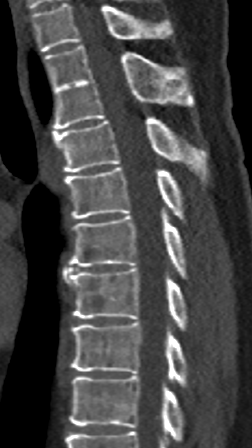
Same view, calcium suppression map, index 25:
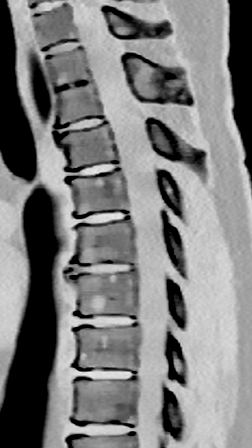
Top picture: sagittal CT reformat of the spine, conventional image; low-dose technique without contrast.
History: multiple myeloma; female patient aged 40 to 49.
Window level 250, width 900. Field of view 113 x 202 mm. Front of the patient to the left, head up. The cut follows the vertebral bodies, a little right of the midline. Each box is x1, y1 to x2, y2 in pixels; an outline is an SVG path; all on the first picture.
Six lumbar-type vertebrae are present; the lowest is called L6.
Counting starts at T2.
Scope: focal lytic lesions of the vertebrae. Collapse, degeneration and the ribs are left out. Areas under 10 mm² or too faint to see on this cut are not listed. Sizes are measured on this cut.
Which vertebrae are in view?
Levels shown: T2 to T11.
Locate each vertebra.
T2: x1=32 y1=5 x2=172 y2=50; T3: x1=45 y1=46 x2=183 y2=89; T4: x1=54 y1=83 x2=192 y2=128; T5: x1=54 y1=118 x2=205 y2=177; T6: x1=65 y1=168 x2=183 y2=218; T7: x1=70 y1=214 x2=185 y2=274; T8: x1=69 y1=269 x2=187 y2=327; T9: x1=73 y1=324 x2=187 y2=384; T10: x1=69 y1=377 x2=183 y2=438; T11: x1=65 y1=433 x2=166 y2=447
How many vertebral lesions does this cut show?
Two osteolytic lesions.
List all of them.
Osteolytic lesion, 6 x 4 mm, at x1=84 y1=249 x2=94 y2=261.
Osteolytic lesion, 7 x 6 mm, at x1=92 y1=296 x2=105 y2=311.